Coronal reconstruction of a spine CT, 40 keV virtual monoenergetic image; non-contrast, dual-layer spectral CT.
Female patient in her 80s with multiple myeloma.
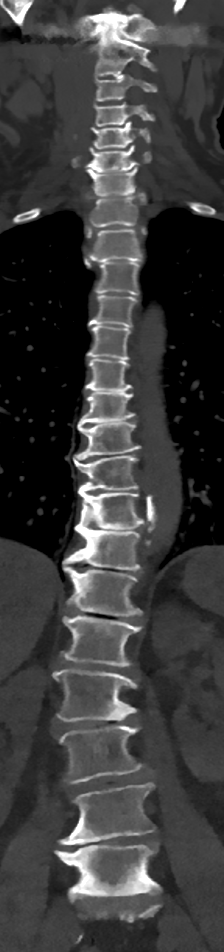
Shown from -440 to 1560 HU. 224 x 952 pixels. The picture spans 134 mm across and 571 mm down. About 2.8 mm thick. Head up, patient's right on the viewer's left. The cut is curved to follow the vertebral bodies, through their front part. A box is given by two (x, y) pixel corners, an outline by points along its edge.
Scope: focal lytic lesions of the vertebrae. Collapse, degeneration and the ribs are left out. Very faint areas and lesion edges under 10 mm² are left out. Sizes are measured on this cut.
Levels shown: C1 to L5.
Recorded lesions:
- Focal lytic lesion, 0.8 x 0.5 cm, at (118, 50)-(129, 58).
- Focal lytic lesion, 0.6 x 0.4 cm, at (108, 157)-(114, 165).
- Focal lytic lesion, 0.9 x 0.7 cm, at (108, 744)-(119, 756).
- Focal lytic lesion, 0.6 x 0.4 cm, at (116, 791)-(123, 799).